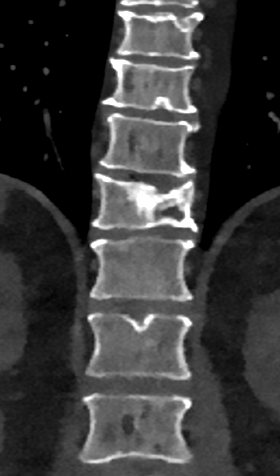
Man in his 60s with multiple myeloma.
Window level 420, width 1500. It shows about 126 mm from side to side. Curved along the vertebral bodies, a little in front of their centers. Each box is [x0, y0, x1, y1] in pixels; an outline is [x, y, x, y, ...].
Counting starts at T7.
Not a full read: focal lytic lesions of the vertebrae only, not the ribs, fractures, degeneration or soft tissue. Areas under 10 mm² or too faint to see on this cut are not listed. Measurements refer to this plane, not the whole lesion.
Spine CT, coronal reformat, virtual monoenergetic reconstruction at 40 keV; low-dose, no contrast.
The image shows T7 to L2.
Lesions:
10 by 6 mm lytic lesion, at [122, 71, 134, 92].
10 by 6 mm lytic lesion, at [127, 132, 139, 153].
13 by 6 mm lytic lesion, at [155, 207, 183, 220].
9 by 6 mm lytic lesion, at [122, 415, 134, 434].